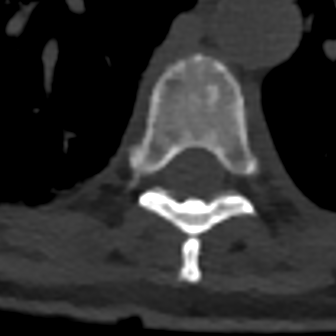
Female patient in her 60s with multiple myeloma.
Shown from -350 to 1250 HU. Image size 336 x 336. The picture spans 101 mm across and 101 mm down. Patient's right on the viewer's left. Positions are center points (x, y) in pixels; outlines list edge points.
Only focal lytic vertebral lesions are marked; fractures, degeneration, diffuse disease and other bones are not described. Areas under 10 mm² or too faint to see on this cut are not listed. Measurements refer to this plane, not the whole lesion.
Axial CT of the spine, zoomed in, monoenergetic 40 keV image; low-dose technique without contrast.
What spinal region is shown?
Thoracic spine.
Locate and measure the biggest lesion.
- 4 x 4 mm focal lytic lesion, at center (236, 154).